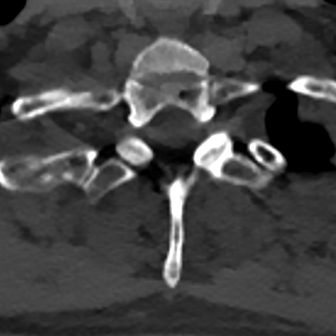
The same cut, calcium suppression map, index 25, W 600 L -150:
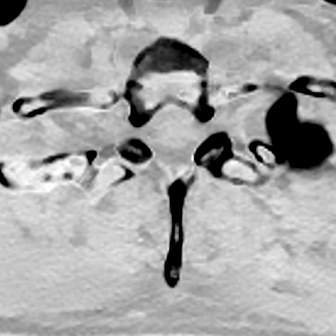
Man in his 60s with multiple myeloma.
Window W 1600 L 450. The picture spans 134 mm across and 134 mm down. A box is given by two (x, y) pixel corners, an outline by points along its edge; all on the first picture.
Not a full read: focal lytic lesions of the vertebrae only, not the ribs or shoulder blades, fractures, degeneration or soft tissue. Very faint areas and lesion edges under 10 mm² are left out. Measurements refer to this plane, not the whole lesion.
First image: transverse CT image centered on the spine, 40 keV virtual monoenergetic image; non-contrast, dual-layer spectral CT.
Cervical and thoracic spine.
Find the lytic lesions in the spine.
Osteolytic lesion, 6 x 4 mm, at (145, 95)-(156, 107). 8 x 5 mm osteolytic lesion, at (180, 90)-(199, 101).
Total: two osteolytic lesions. Largest: 8 x 5 mm.